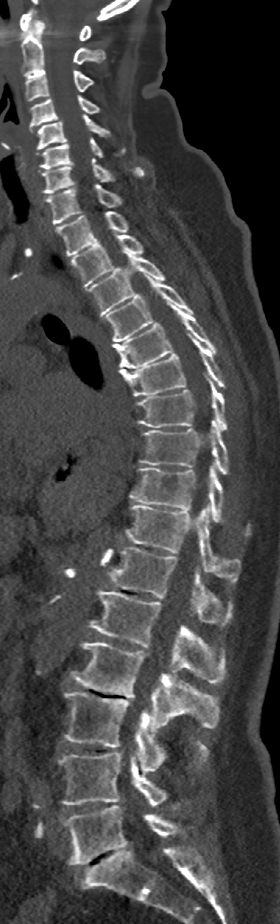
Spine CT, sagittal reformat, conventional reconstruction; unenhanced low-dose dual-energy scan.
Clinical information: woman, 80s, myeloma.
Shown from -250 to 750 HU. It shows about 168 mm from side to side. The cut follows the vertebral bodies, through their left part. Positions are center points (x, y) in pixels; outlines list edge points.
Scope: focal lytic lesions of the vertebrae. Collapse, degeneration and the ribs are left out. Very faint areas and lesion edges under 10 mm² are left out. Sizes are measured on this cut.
Vertebrae in view: C1 to L5.
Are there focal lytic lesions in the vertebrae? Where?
Focal lytic lesion, 11 by 9 mm, at center (169, 482).
Focal lytic lesion, 16 by 6 mm, at center (109, 667).
Focal lytic lesion, 12 by 8 mm, at center (85, 717).